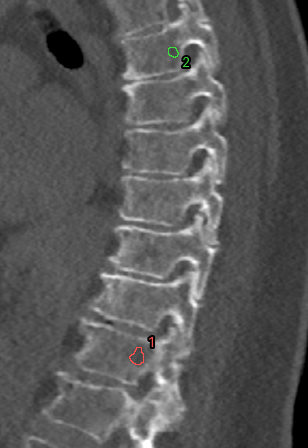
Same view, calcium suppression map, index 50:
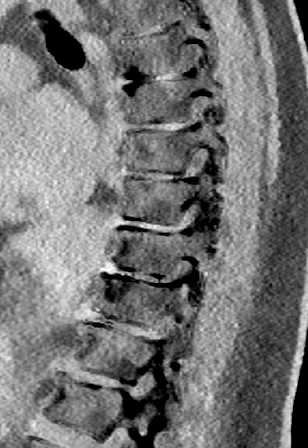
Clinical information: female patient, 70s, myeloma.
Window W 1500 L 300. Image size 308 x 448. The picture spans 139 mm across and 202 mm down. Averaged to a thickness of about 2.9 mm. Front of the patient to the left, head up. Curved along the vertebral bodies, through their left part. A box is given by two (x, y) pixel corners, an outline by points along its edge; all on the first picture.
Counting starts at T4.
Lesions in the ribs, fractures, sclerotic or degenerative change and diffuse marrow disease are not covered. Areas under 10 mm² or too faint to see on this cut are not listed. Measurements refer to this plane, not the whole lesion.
Top picture: spine CT, sagittal reformat, standard (polyenergetic) image; low-dose technique without contrast.
Levels shown: T4 to L1.
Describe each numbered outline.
1. 7 x 6 mm osteolytic lesion, at (130, 348)-(142, 363).
2. 4 x 3 mm osteolytic lesion, at (169, 48)-(177, 56).